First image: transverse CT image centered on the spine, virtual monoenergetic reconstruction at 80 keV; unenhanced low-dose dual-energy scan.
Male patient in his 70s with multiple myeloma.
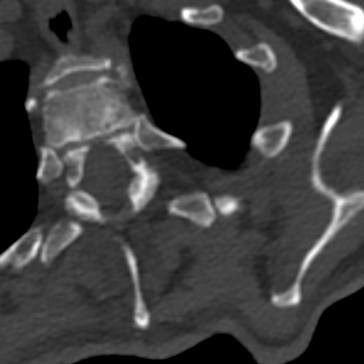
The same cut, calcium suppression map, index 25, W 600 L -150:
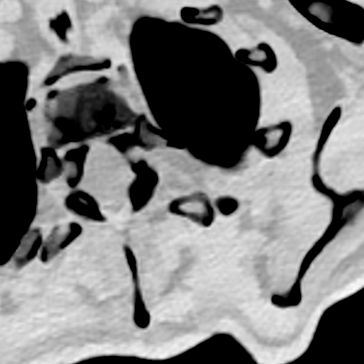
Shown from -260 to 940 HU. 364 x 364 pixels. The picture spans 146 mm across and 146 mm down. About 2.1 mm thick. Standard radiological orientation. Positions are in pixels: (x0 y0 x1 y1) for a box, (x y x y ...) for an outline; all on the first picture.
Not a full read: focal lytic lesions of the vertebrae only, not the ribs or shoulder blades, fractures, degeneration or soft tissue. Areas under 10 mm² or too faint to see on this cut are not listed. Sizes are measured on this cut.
Region: thoracic spine.
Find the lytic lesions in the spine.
No lytic lesion was outlined on this cut.